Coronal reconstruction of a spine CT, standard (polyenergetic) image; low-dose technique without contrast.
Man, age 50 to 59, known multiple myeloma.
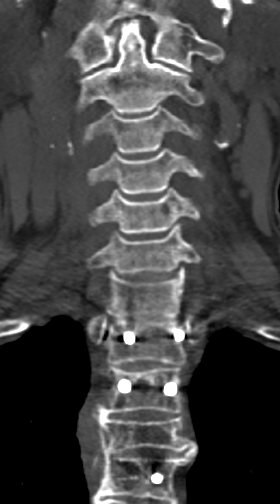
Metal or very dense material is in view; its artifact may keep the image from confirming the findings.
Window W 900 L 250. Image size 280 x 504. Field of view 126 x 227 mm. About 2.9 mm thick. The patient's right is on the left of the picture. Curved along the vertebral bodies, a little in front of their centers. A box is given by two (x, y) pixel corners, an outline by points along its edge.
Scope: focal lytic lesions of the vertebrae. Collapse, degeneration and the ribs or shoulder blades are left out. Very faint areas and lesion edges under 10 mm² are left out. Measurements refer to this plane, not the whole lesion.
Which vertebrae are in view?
Levels shown: C1 to T4.
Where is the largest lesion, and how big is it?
17 by 8 mm osteolytic lesion, at (133, 426)-(170, 443); about 0 HU inside.
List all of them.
12 by 7 mm osteolytic lesion, at (109, 76)-(134, 92); about 50 HU inside.
5 by 4 mm osteolytic lesion, at (161, 204)-(169, 214).
6 by 3 mm osteolytic lesion, at (164, 237)-(177, 244).
8 by 5 mm osteolytic lesion, at (165, 344)-(179, 358).
17 by 8 mm osteolytic lesion, at (133, 426)-(170, 443); about 0 HU inside.